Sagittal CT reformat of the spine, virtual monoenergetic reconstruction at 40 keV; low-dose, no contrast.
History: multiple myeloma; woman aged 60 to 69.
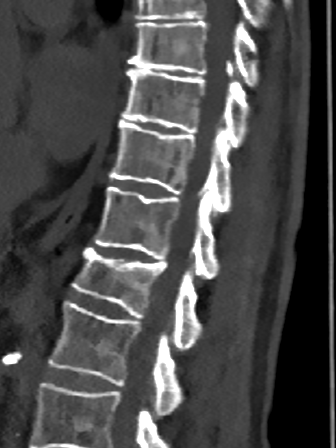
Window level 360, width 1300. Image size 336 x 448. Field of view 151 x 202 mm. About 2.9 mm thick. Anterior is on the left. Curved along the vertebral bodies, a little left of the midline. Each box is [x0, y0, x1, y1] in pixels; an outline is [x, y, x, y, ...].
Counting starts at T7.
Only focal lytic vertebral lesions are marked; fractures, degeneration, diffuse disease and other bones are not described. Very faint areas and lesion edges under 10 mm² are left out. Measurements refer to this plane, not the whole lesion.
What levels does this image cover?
Levels shown: T7 to L2.
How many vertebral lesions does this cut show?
Six lytic lesions.
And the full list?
Lytic lesion, 12 mm, at [150, 32, 158, 58].
Lytic lesion, 9 mm, at [143, 96, 152, 114].
Lytic lesion, 5 mm, at [167, 83, 173, 94].
Lytic lesion, 7 mm, seen as 2 separate areas, of which the first was measured, [168, 152, 180, 165] and [166, 168, 173, 182].
Lytic lesion, 10 mm, at [92, 268, 108, 284].
Lytic lesion, 8 mm, at [77, 432, 94, 446].